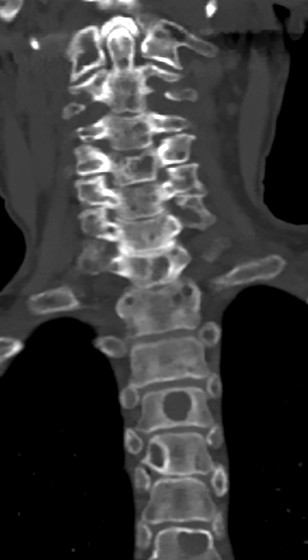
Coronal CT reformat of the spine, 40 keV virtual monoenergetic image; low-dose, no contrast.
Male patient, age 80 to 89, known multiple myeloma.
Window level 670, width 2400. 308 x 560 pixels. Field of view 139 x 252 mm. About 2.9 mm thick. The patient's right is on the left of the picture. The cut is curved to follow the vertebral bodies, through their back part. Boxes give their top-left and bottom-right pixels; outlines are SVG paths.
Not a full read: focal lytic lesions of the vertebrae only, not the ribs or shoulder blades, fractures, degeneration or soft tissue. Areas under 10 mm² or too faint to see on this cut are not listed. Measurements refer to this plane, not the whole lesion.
Vertebrae in view: C1 to T6.
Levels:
C1: x1=70 y1=16 x2=217 y2=80; C2: x1=64 y1=27 x2=197 y2=117; C3: x1=74 y1=110 x2=190 y2=148; C4: x1=73 y1=134 x2=195 y2=184; C5: x1=75 y1=164 x2=205 y2=218; C6: x1=79 y1=195 x2=214 y2=251; C7: x1=74 y1=241 x2=225 y2=288; T1: x1=116 y1=280 x2=199 y2=334; T2: x1=131 y1=336 x2=208 y2=385; T3: x1=137 y1=387 x2=212 y2=432; T4: x1=142 y1=433 x2=212 y2=474; T5: x1=142 y1=478 x2=214 y2=523; T6: x1=148 y1=528 x2=221 y2=559
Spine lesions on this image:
[{"label": "focal osteolytic lesion", "size": "12 mm", "location": "x1=79 y1=40 x2=97 y2=64"},
{"label": "focal osteolytic lesion", "size": "7 mm", "location": "x1=137 y1=159 x2=149 y2=169"},
{"label": "focal osteolytic lesion", "size": "11 mm", "location": "x1=153 y1=257 x2=167 y2=279"},
{"label": "focal osteolytic lesion", "size": "6 mm", "location": "seen as 2 separate areas, of which the first was measured, x1=183 y1=285 x2=191 y2=296 and x1=172 y1=294 x2=181 y2=302"},
{"label": "focal osteolytic lesion", "size": "14 mm", "location": "x1=163 y1=392 x2=191 y2=419"},
{"label": "focal osteolytic lesion", "size": "10 mm", "location": "x1=150 y1=445 x2=162 y2=466"},
{"label": "focal osteolytic lesion", "size": "8 mm", "location": "x1=196 y1=456 x2=208 y2=470"},
{"label": "focal osteolytic lesion", "size": "5 mm", "location": "x1=146 y1=508 x2=152 y2=518"},
{"label": "focal osteolytic lesion", "size": "14 mm", "location": "x1=177 y1=532 x2=206 y2=557"}]